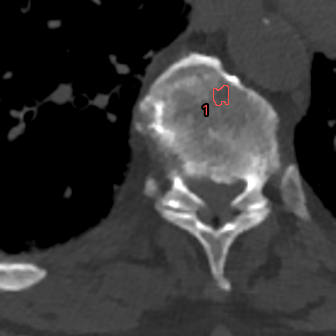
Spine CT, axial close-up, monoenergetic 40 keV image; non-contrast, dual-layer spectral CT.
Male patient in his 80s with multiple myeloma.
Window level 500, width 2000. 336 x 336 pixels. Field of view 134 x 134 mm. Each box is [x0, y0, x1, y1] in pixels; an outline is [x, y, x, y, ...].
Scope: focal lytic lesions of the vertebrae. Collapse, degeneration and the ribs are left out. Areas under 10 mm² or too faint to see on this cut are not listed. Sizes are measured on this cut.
Region: thoracic spine.
Vertebra: [140, 54, 278, 209].
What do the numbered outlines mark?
1. Lytic lesion, 8 x 5 mm, at [214, 86, 227, 104].